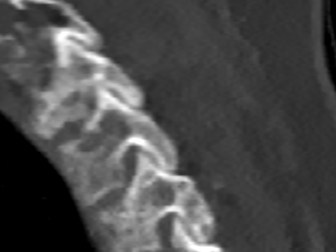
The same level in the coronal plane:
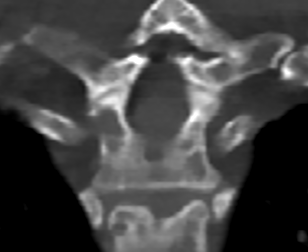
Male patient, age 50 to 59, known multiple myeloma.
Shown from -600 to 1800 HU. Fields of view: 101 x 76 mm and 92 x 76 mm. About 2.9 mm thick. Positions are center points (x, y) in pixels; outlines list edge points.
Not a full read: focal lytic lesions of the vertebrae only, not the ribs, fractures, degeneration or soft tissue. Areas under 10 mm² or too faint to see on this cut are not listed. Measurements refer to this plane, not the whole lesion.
Two enlarged CT reformats of a vertebra, sagittal then coronal, 40 keV virtual monoenergetic image; non-contrast, dual-layer spectral CT.
Thoracic spine.
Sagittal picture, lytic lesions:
Lytic lesion, 19 x 11 mm, outline (29, 3) (46, 4) (59, 10) (66, 22) (48, 23) (41, 27) (33, 38) (24, 42) (11, 33) (3, 32) (9, 9) (24, 10). 5 x 2 mm lytic lesion, at center (72, 98). 17 x 10 mm lytic lesion, outline (107, 112) (114, 112) (125, 121) (128, 127) (127, 135) (119, 140) (105, 158) (102, 157) (106, 149) (101, 145) (90, 151) (78, 150) (77, 147) (85, 134) (97, 133) (100, 130) (100, 123).
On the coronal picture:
13 x 7 mm lytic lesion, outline (103, 110) (114, 113) (122, 130) (120, 134) (111, 137) (117, 141) (117, 150) (114, 152) (108, 148) (108, 137) (101, 134) (95, 126) (95, 120). 6 x 3 mm lytic lesion, at center (153, 156). Lytic lesion, 7 x 5 mm, outline (195, 153) (202, 156) (202, 166) (205, 169) (202, 176) (194, 173) (187, 162). Lytic lesion, 5 x 3 mm, at center (119, 229). Partly shown lytic lesion, outline (188, 222) (195, 223) (195, 230) (192, 233) (195, 251) (167, 251) (183, 238) (183, 228).
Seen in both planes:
Sagittal center (102, 135) matches coronal center (108, 131); AP 15 mm, transverse 8 mm, craniocaudal 14 mm.